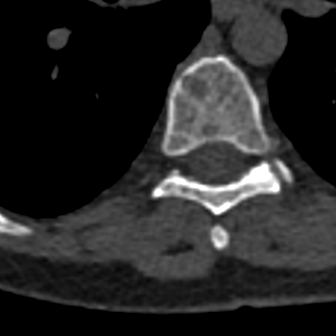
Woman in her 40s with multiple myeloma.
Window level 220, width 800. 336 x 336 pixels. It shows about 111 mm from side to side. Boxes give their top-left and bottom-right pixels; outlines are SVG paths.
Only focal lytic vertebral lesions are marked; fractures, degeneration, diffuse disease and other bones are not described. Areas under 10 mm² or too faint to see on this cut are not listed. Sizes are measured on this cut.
Spine CT, axial close-up, conventional reconstruction; low-dose technique without contrast.
The slice lies in the thoracic spine.
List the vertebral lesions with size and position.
9 mm focal lytic lesion, at x1=182 y1=76 x2=207 y2=98.
5 mm focal lytic lesion, at x1=203 y1=126 x2=216 y2=134.